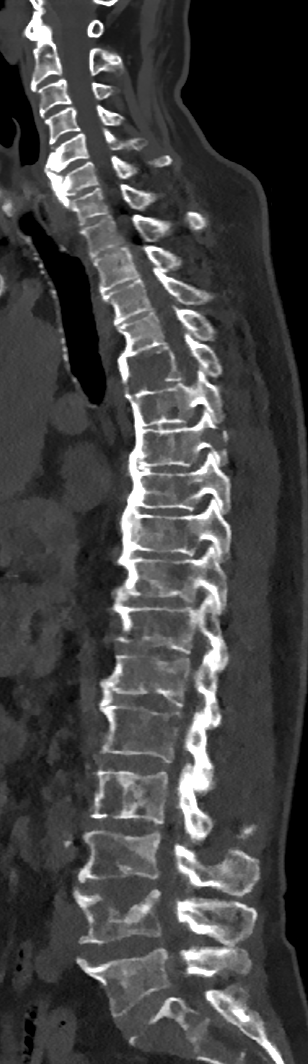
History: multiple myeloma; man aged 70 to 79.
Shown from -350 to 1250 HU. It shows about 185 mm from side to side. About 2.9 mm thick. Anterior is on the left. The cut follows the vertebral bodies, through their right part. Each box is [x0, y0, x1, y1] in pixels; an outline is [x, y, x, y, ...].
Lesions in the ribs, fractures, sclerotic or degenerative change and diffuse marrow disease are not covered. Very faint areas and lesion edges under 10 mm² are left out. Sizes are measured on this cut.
Sagittal reconstruction of a spine CT, monoenergetic 40 keV image; unenhanced low-dose dual-energy scan.
The image shows C1 to L5.
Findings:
Lytic lesion, 12 x 6 mm, at [39, 44, 51, 62]. 6 x 4 mm lytic lesion, at [64, 150, 73, 157]. Lytic lesion, 6 x 3 mm, at [94, 198, 102, 206]. Lytic lesion, 31 x 19 mm, outline [162, 352, 167, 352, 170, 365, 167, 375, 163, 379, 165, 383, 129, 385, 129, 380, 133, 373, 129, 367, 129, 359]. 18 x 9 mm lytic lesion, outline [149, 394, 156, 395, 154, 399, 156, 402, 156, 412, 153, 415, 152, 419, 149, 422, 146, 422, 144, 420, 144, 416, 141, 410, 141, 405, 143, 402, 142, 398]. Lytic lesion, 7 x 6 mm, at [169, 407, 178, 417]. Lytic lesion, 18 x 14 mm, outline [148, 432, 152, 432, 157, 439, 162, 435, 167, 436, 167, 446, 165, 450, 157, 456, 157, 459, 152, 459, 152, 451, 149, 449, 147, 445, 148, 441, 145, 438, 145, 434]. 9 x 5 mm lytic lesion, at [175, 432, 184, 445]. 6 x 4 mm lytic lesion, at [157, 485, 167, 492]. Lytic lesion, 20 x 16 mm, outline [175, 476, 188, 476, 188, 479, 186, 481, 188, 486, 192, 483, 204, 483, 204, 485, 195, 493, 191, 493, 181, 502, 179, 502, 177, 500, 178, 498, 175, 493, 175, 482, 173, 479, 173, 477]. 9 x 6 mm lytic lesion, in 2 parts (size of the first), [175, 520, 185, 533] and [188, 536, 196, 549]. 8 x 8 mm lytic lesion, at [137, 580, 149, 593]. Lytic lesion, 12 x 9 mm, at [168, 565, 187, 580]. Lytic lesion, 11 x 7 mm, at [127, 628, 143, 640]. 8 x 5 mm lytic lesion, at [114, 739, 125, 749]. 22 x 13 mm lytic lesion, in 2 parts (size of the first), outline [112, 778, 121, 786, 121, 807, 115, 813, 100, 812, 100, 809, 103, 805, 102, 800, 105, 797, 105, 784] and [137, 809, 144, 814]. 25 x 16 mm lytic lesion, outline [122, 847, 125, 847, 126, 851, 124, 853, 119, 851, 117, 853, 119, 854, 119, 856, 115, 858, 114, 864, 118, 868, 118, 871, 115, 874, 96, 874, 93, 872, 93, 867, 98, 863, 98, 849, 107, 850, 109, 852, 118, 852]. 19 x 12 mm lytic lesion, outline [101, 901, 107, 901, 110, 904, 106, 908, 107, 920, 98, 930, 95, 930, 94, 927, 96, 922, 93, 917, 93, 912, 90, 908, 97, 902]. Lytic lesion, 8 x 5 mm, at [116, 907, 128, 915]. Lytic lesion, 9 x 7 mm, at [144, 915, 156, 928]. Lytic lesion, 10 x 6 mm, at [233, 914, 242, 930]. 14 x 9 mm lytic lesion, at [106, 979, 123, 995].
Total: 22 lytic lesions. The largest measures 31 x 19 mm.